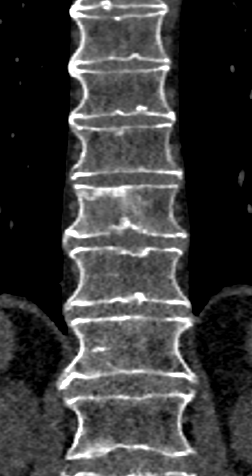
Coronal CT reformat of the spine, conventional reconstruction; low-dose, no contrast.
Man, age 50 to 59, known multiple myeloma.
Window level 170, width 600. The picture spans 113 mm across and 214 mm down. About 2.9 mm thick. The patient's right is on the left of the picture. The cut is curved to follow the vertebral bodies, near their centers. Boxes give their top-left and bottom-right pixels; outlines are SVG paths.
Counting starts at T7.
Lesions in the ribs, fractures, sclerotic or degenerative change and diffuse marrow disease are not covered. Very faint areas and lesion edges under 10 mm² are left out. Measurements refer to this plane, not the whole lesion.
Vertebrae in view: T7 to L3.
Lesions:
| Finding | Size | Location |
|---|---|---|
| focal lytic lesion | 6 x 4 mm | x1=138 y1=29 x2=151 y2=37 |
| focal lytic lesion | 7 x 5 mm | in 2 parts (size of the first), x1=93 y1=152 x2=105 y2=167 and x1=89 y1=132 x2=99 y2=148 |
| focal lytic lesion | 6 x 4 mm | x1=154 y1=204 x2=164 y2=212 |
| focal lytic lesion | 11 x 7 mm | in 2 parts (size of the first), x1=153 y1=356 x2=174 y2=370 and x1=146 y1=339 x2=161 y2=353 |